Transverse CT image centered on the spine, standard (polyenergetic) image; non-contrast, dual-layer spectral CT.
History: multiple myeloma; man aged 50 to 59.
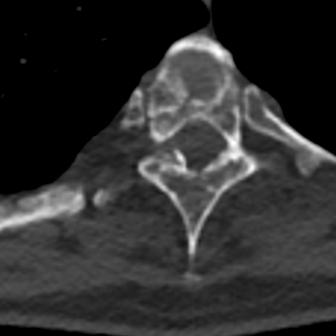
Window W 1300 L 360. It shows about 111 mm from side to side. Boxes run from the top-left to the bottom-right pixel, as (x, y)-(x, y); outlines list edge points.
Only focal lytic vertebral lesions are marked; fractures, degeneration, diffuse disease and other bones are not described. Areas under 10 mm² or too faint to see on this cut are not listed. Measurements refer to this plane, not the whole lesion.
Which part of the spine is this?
Thoracic spine.
The vertebra's cross-section is at (139, 68)-(264, 253).
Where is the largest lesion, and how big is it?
Focal lytic lesion, 9 by 5 mm, seen as 2 separate areas, of which the first was measured, (214, 104)-(235, 128) and (151, 88)-(170, 102).